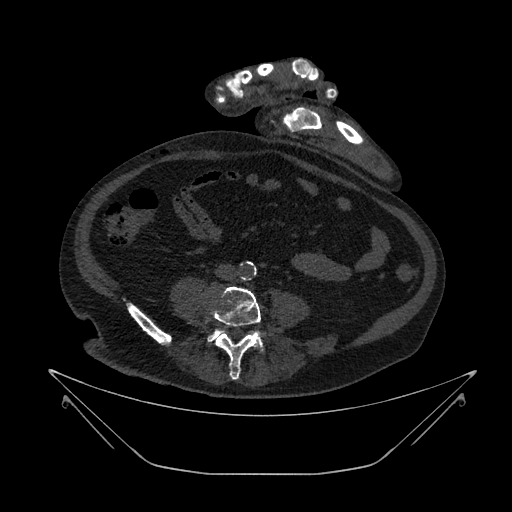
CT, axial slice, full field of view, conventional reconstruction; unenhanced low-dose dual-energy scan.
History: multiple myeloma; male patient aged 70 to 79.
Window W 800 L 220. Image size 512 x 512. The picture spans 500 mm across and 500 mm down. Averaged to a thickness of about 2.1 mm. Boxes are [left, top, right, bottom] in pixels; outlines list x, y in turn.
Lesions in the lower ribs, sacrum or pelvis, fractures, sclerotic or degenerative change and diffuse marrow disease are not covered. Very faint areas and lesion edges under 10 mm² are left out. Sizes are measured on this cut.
Lumbar spine.
Levels in the slice: L4 and L5.
Recorded lesions:
- Osteolytic lesion, 38 x 18 mm, seen as 2 separate areas, of which the first was measured, outline [232, 291, 242, 292, 244, 296, 246, 293, 252, 299, 239, 299, 236, 301, 234, 309, 229, 311, 223, 311, 222, 312, 224, 313, 220, 315, 217, 313, 219, 311, 216, 309, 217, 306, 220, 303, 221, 298, 226, 293, 231, 293] and [248, 308, 257, 319].
- Osteolytic lesion, 5 x 4 mm, at [233, 367, 237, 370].